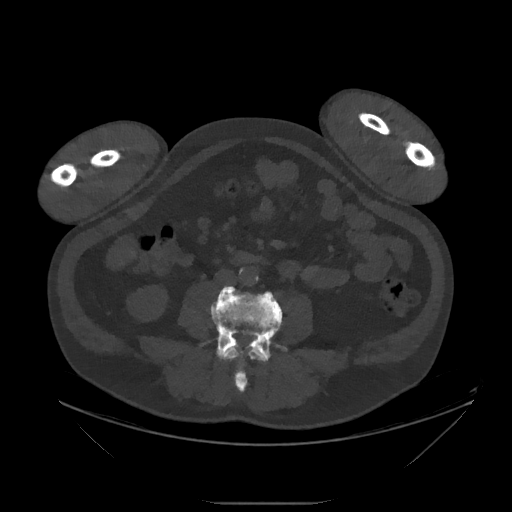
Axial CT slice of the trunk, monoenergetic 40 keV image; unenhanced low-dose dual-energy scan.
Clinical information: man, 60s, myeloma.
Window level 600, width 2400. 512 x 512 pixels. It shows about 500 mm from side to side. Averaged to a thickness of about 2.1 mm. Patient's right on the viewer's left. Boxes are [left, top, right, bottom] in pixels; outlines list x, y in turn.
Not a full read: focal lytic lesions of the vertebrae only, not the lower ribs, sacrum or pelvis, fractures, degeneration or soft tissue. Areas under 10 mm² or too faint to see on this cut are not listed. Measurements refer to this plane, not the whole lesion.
Region: lumbar spine.
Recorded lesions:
1.9 x 0.7 cm focal osteolytic lesion, seen as 2 separate areas, of which the first was measured, [235, 324, 253, 330] and [223, 321, 231, 327].
Summary: one focal osteolytic lesion.